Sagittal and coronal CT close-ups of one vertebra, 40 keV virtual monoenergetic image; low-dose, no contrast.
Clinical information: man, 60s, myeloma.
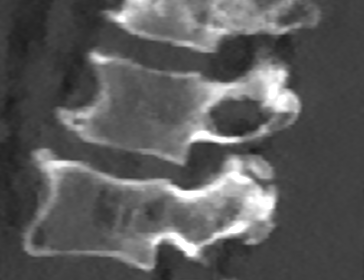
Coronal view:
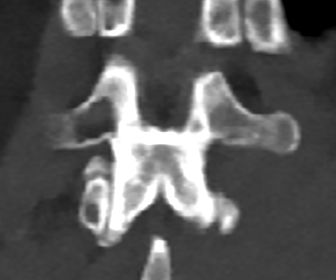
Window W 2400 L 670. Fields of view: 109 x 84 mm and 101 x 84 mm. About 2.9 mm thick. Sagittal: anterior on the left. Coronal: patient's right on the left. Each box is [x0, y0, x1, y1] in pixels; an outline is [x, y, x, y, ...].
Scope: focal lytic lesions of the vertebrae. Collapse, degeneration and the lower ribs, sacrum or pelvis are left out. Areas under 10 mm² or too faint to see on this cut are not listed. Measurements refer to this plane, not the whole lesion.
Region: thoracic and lumbar spine.
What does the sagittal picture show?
- 18 mm osteolytic lesion, at [210, 99, 271, 135].
- 11 mm osteolytic lesion, in 2 parts (size of the first), [93, 191, 114, 228] and [146, 203, 163, 220].
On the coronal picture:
- 15 mm osteolytic lesion, at [76, 99, 114, 140].
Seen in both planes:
Sagittal [210, 99, 271, 135] matches coronal [76, 99, 114, 140]; AP 18 mm, transverse 12 mm, craniocaudal 12 mm.